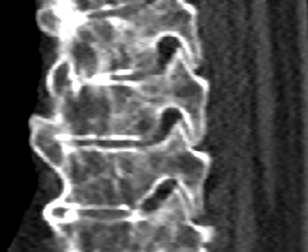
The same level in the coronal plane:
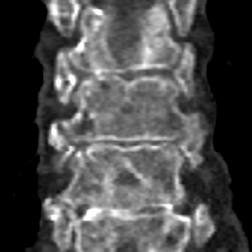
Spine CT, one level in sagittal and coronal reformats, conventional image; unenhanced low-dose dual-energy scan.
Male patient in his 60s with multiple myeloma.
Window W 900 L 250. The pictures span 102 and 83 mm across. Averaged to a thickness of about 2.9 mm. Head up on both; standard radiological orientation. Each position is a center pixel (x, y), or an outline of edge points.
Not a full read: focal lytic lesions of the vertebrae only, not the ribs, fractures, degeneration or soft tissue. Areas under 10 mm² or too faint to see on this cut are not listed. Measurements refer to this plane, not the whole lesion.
Thoracic spine.
The pictures are centered on T8. Also in view: T6, T7, T9 and T10.
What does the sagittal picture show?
Partly shown osteolytic lesion, at center (84, 4).
9 mm osteolytic lesion, at center (83, 55).
17 mm osteolytic lesion, in 2 parts (size of the first), center (87, 111) and center (124, 93).
7 mm osteolytic lesion, at center (143, 123).
12 mm osteolytic lesion, outline (90, 152) (96, 153) (101, 172) (98, 174) (89, 172) (83, 179) (74, 182) (67, 171) (70, 162) (85, 166) (87, 164) (85, 154).
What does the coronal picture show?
7 mm osteolytic lesion, at center (83, 124).
6 mm osteolytic lesion, at center (173, 120).
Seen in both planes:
The lesion at center (143, 123) (sagittal) is the one at center (83, 124) (coronal): 4 mm front to back, 6 mm side to side, 7 mm tall.